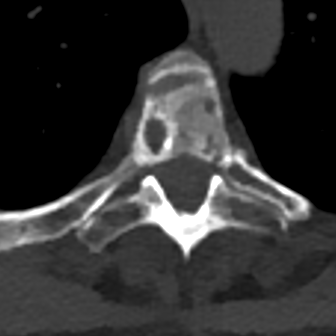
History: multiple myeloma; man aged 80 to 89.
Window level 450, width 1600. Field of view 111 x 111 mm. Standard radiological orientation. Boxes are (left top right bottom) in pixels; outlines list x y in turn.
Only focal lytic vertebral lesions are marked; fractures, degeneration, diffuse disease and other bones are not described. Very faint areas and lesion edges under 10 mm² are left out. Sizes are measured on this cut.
Spine CT, axial close-up, 40 keV virtual monoenergetic image; unenhanced low-dose dual-energy scan.
Thoracic spine.
The slice cuts parts of T3, T4 and T5.
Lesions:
10 x 6 mm osteolytic lesion, outline (149 120 160 121 165 130 165 139 155 151 146 142 146 123). 7 x 6 mm osteolytic lesion, at (203 135 221 154). Osteolytic lesion, 4 x 3 mm, at (205 99 213 112).
Summary: three osteolytic lesions. The largest measures 10 x 6 mm.